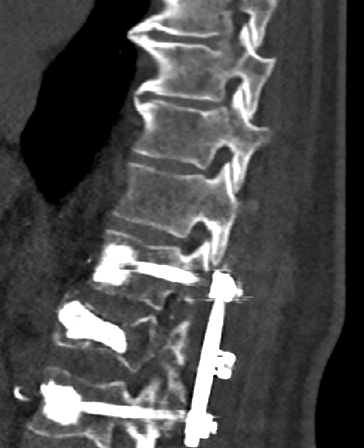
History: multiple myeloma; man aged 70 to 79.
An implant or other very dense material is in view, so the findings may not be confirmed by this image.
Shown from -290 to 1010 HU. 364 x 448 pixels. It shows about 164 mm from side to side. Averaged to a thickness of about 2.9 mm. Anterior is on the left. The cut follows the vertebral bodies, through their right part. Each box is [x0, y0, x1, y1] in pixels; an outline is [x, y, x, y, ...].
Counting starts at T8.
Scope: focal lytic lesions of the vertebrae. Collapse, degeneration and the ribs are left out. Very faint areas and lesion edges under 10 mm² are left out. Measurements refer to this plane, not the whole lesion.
Sagittal CT reformat of the spine, conventional image; non-contrast, dual-layer spectral CT.
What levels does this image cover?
Vertebrae in view: T8 to L2.
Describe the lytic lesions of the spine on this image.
8 x 4 mm lytic lesion, at [197, 75, 209, 88].